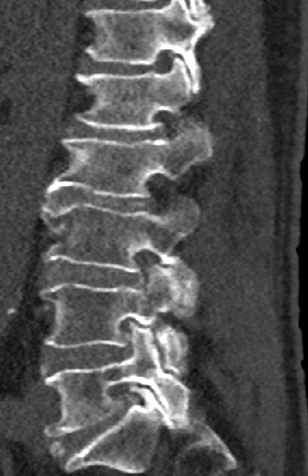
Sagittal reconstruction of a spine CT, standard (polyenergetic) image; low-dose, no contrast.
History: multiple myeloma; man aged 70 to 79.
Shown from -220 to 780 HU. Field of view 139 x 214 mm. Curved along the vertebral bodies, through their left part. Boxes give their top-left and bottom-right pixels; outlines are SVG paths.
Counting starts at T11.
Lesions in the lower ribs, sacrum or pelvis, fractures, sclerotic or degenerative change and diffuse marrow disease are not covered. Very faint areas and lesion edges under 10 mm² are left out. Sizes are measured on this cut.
The image shows T11 to L5.
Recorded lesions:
9 by 5 mm osteolytic lesion, at x1=170 y1=26 x2=189 y2=36. 20 by 9 mm osteolytic lesion, outline M111 369H117L120 372V375L114 379H106L102 376H98L96 379L100 383V392L94 397L84 396L82 390L84 388V383L89 379V375L93 373L100 375Z; about 60 HU inside.
Summary: two osteolytic lesions. The largest measures 20 by 9 mm.